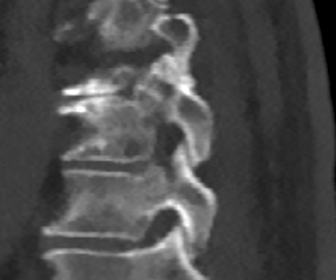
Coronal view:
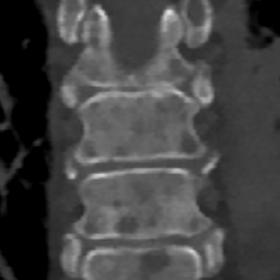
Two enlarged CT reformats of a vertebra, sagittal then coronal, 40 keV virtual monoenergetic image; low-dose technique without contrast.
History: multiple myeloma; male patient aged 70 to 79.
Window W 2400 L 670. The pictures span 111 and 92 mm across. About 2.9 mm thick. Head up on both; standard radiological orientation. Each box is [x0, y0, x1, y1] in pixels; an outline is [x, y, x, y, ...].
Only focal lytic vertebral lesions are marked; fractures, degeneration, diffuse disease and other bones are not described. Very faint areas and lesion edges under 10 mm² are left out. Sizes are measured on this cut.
The pictures show the thoracic spine.
Centered on T8. Neighbors in view: T6, T7, T9 and T10.
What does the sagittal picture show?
8 mm osteolytic lesion, at [124, 138, 147, 156].
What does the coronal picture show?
- 7 mm osteolytic lesion, at [181, 134, 198, 152].
- 7 mm osteolytic lesion, at [118, 217, 138, 233].
- 10 mm osteolytic lesion, at [140, 253, 169, 275].
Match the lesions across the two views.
The lesion at [124, 138, 147, 156] (sagittal) is the one at [181, 134, 198, 152] (coronal): 8 mm front to back, 6 mm side to side, 6 mm tall.